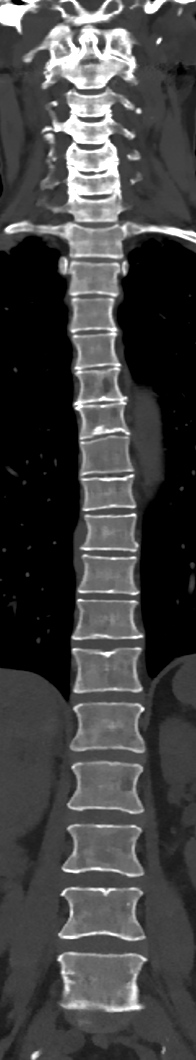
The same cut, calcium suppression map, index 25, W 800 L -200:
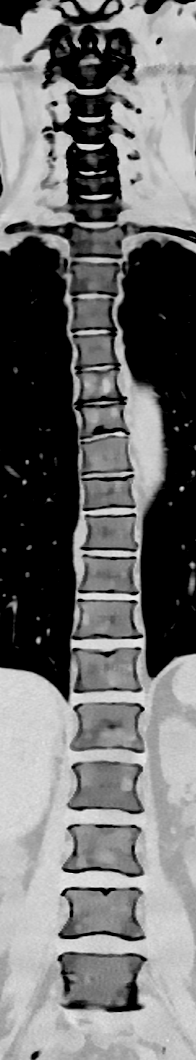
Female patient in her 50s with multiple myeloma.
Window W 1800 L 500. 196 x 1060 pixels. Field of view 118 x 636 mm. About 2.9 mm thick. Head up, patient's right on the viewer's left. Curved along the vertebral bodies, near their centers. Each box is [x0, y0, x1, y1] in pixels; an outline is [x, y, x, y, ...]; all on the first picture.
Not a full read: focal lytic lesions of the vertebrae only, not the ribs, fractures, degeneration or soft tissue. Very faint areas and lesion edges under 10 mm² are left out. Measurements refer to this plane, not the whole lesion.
Top picture: coronal CT reformat of the spine, monoenergetic 40 keV image; low-dose technique without contrast.
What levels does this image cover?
Vertebrae in view: C1 to L5.
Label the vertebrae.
C1: [24, 27, 134, 67]; C2: [42, 31, 135, 87]; C3: [49, 88, 139, 116]; C4: [43, 114, 134, 143]; C5: [46, 134, 139, 171]; C6: [41, 163, 140, 194]; C7: [39, 190, 124, 221]; T1: [68, 224, 123, 258]; T2: [70, 261, 119, 295]; T3: [69, 298, 116, 331]; T4: [73, 332, 119, 368]; T5: [76, 368, 125, 403]; T6: [76, 402, 128, 438]; T7: [80, 436, 132, 473]; T8: [81, 475, 135, 510]; T9: [81, 513, 138, 550]; T10: [78, 555, 138, 594]; T11: [72, 599, 142, 639]; T12: [73, 647, 142, 692]; L1: [70, 703, 145, 752]; L2: [68, 761, 144, 813]; L3: [62, 825, 144, 875]; L4: [58, 888, 145, 939]; L5: [57, 952, 145, 1011]
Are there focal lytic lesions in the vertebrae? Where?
Focal lytic lesion, 9 by 5 mm, at [103, 378, 111, 392].
Focal lytic lesion, 5 by 4 mm, at [110, 408, 116, 416].
Focal lytic lesion, 5 by 2 mm, at [116, 482, 119, 490].
Focal lytic lesion, 6 by 3 mm, at [83, 615, 88, 624].
Focal lytic lesion, 10 by 6 mm, at [122, 776, 131, 790].